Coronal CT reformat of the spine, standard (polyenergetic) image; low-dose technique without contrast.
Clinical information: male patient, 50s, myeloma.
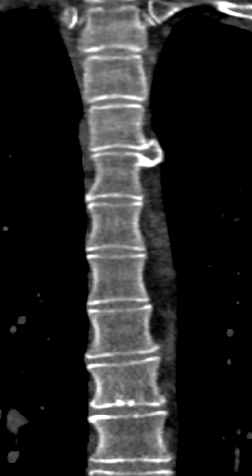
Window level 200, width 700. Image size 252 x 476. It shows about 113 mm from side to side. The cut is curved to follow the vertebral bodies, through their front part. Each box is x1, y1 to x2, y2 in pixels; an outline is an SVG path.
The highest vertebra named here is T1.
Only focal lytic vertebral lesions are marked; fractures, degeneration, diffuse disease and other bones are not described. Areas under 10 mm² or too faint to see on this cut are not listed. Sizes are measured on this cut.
The image shows T1 to T10.
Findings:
1.4 x 0.7 cm lytic lesion, seen as 2 separate areas, of which the first was measured, x1=93 y1=2 x2=121 y2=17 and x1=116 y1=11 x2=131 y2=19. 0.6 x 0.3 cm lytic lesion, at x1=130 y1=69 x2=137 y2=79. 0.6 x 0.5 cm lytic lesion, at x1=125 y1=387 x2=135 y2=398. Lytic lesion, 0.6 x 0.4 cm, at x1=143 y1=386 x2=152 y2=399.
In all, four lytic lesions on this image. The largest measures 1.4 x 0.7 cm.